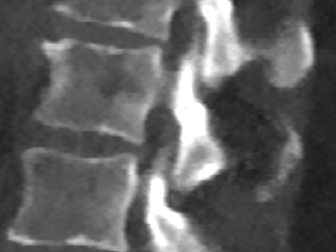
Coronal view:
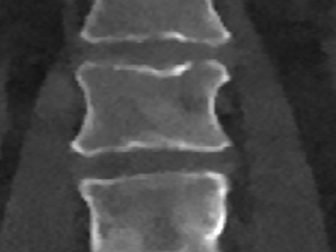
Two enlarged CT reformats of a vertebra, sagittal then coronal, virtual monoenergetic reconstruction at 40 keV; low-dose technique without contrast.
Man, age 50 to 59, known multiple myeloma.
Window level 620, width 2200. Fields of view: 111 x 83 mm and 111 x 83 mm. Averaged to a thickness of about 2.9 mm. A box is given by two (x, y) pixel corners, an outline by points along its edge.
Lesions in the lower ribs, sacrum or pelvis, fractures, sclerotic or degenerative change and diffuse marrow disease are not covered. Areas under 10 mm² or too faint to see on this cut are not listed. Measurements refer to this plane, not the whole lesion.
The pictures show the lumbar spine.
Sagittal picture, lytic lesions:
- 9 x 5 mm lytic lesion, at (100, 76)-(121, 96).
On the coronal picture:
- 8 x 6 mm lytic lesion, at (178, 93)-(201, 111).
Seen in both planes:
The lesion at (100, 76)-(121, 96) (sagittal) is the one at (178, 93)-(201, 111) (coronal): 7 mm front to back, 8 mm side to side, 7 mm tall.